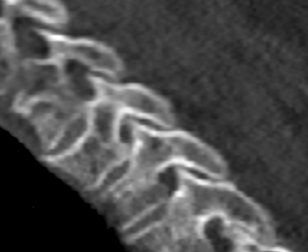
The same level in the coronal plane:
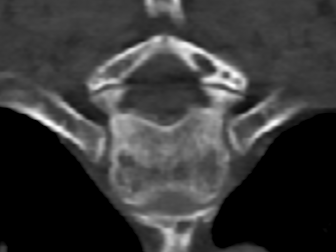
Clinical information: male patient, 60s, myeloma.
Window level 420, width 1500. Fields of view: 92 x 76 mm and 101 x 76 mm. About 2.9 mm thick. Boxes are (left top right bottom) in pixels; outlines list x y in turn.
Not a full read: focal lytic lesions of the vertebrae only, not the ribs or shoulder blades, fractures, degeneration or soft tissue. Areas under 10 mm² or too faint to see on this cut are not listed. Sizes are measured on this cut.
Spine CT, one level in sagittal and coronal reformats, conventional image; non-contrast, dual-layer spectral CT.
The pictures show the cervical and thoracic spine.
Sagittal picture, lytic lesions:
- Lytic lesion, partly visible, at (0 59 8 76).
- Lytic lesion, 0.5 x 0.3 cm, at (35 74 44 90).
- Lytic lesion, 0.5 x 0.3 cm, at (84 140 99 153).
- Lytic lesion, 0.6 x 0.3 cm, at (97 113 106 134).
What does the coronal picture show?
Lytic lesion, 0.5 x 0.3 cm, at (119 156 134 166).
Lytic lesion, 0.5 x 0.4 cm, at (174 164 186 178).
Lytic lesion, 0.8 x 0.6 cm, at (197 152 218 177).
Lytic lesion, 0.5 x 0.3 cm, at (177 222 192 232).
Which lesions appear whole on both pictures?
Sagittal (84 140 99 153) matches coronal (119 156 134 166).